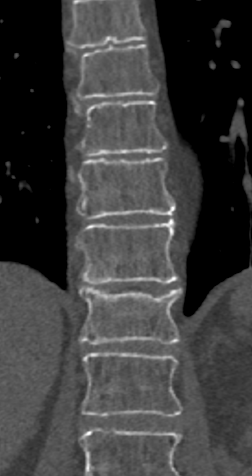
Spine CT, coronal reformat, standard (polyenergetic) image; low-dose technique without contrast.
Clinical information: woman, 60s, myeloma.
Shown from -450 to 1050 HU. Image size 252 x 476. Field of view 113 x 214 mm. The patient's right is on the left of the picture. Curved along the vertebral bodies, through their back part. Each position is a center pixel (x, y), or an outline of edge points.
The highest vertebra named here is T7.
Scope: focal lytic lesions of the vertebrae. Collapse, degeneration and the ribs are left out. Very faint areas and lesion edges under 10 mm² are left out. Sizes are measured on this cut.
The image shows T7 to L2.
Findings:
Focal lytic lesion, 0.9 x 0.3 cm, at center (97, 370).
Total: one focal lytic lesion.